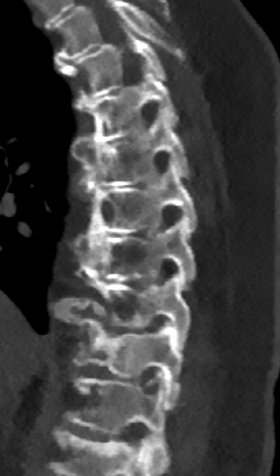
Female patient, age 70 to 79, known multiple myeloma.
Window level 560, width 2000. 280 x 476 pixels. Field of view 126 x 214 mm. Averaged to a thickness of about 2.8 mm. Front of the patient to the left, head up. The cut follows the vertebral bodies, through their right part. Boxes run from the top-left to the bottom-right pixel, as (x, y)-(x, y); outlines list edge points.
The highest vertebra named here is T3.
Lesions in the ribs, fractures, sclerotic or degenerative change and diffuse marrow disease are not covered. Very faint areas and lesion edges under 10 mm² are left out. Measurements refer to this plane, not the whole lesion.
Sagittal reconstruction of a spine CT, virtual monoenergetic reconstruction at 40 keV; low-dose, no contrast.
Levels shown: T3 to L1.
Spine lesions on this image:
| Finding | Size | Location |
|---|---|---|
| lytic lesion | 0.7 x 0.5 cm | (97, 77)-(109, 88) |
| lytic lesion | 0.6 x 0.4 cm | (143, 385)-(155, 393) |